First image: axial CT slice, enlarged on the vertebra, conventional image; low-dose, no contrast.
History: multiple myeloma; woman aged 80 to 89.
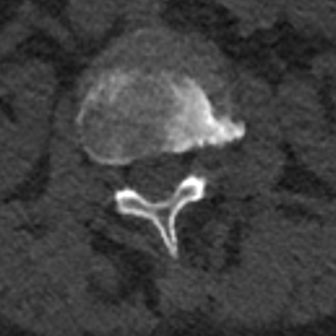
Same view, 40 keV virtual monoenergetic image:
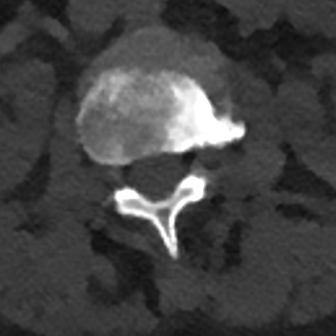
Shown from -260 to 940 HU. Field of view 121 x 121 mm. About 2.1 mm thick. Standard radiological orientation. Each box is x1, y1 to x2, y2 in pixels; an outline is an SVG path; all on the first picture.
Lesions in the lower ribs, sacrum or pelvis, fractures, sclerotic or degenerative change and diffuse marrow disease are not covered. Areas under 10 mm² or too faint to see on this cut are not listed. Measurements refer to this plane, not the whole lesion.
Region: lumbar spine.
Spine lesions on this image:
No lytic lesion is recorded on this cut.